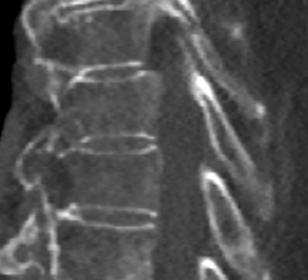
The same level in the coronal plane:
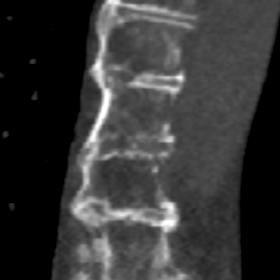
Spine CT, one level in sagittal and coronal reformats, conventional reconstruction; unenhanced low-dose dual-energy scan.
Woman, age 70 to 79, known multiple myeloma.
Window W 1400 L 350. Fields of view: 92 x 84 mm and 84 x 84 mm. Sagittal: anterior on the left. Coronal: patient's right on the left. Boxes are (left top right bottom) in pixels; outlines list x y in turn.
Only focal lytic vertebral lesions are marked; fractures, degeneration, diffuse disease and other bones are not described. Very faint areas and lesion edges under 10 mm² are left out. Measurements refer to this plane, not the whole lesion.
Region: thoracic spine.
Centered on T8. Neighbors in view: T6, T7, T9, T10 and T11.
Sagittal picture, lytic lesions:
13 x 11 mm lytic lesion, at (40 27 81 63); about -10 HU inside. 18 x 11 mm lytic lesion, in 2 parts (size of the first), outline (35 155 39 160 55 156 68 163 71 193 61 205 51 201 51 195 55 190 49 189 44 183 47 175 44 167 32 165 26 170 26 159) and (60 87 81 105); about -40 HU inside.
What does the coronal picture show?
17 x 13 mm lytic lesion, outline (126 22 133 23 126 32 136 46 153 46 159 39 163 41 163 54 152 57 151 65 147 69 133 71 128 62 116 62 108 50 112 30 117 26 122 27); about 0 HU inside. Lytic lesion, 18 x 13 mm, in 2 parts (size of the first), (99 158 154 203) and outline (132 90 138 91 140 100 152 102 154 110 161 114 152 118 149 129 143 129 139 119 127 107 118 103 121 95); about -40 HU inside. 13 x 6 mm lytic lesion, at (111 224 154 243); about -10 HU inside.
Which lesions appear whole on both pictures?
The lesion at (40 27 81 63) (sagittal) is the one at (108 22 163 71) (coronal): 12 mm front to back, 17 mm side to side, 15 mm tall.